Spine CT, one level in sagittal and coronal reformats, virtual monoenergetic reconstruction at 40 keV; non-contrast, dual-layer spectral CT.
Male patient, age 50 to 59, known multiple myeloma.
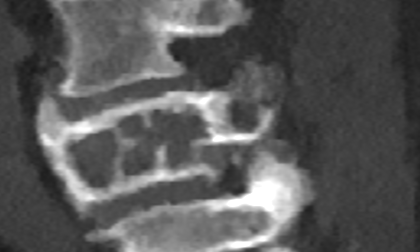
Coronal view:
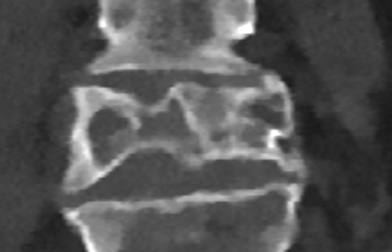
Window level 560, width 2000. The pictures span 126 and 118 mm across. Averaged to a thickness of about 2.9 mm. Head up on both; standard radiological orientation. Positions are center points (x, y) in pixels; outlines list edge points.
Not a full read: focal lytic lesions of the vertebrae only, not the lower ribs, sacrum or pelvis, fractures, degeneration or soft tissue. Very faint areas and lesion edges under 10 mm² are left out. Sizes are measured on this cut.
Region: lumbar spine.
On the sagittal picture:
Lytic lesion, 1.7 x 1.4 cm, outline (105, 131) (114, 135) (117, 147) (111, 160) (107, 184) (92, 186) (79, 173) (76, 157) (69, 148) (89, 136). 2.9 x 1.8 cm lytic lesion, outline (191, 109) (196, 110) (194, 114) (205, 125) (205, 135) (189, 141) (190, 159) (174, 168) (167, 161) (167, 145) (158, 144) (153, 147) (150, 170) (125, 173) (125, 156) (144, 137) (126, 134) (118, 125) (121, 120) (136, 115) (144, 127) (149, 127) (154, 110) (187, 115). Lytic lesion, 1.0 x 0.8 cm, outline (236, 102) (251, 104) (257, 109) (254, 117) (257, 123) (252, 129) (242, 130) (232, 123) (232, 105).
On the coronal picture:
Lytic lesion, 2.1 x 1.3 cm, seen as 2 separate areas, of which the first was measured, outline (174, 102) (182, 108) (186, 128) (193, 137) (198, 138) (201, 152) (184, 150) (181, 145) (162, 136) (136, 134) (142, 125) (142, 118) (166, 113) (168, 106) and outline (105, 107) (114, 110) (119, 117) (126, 118) (127, 125) (108, 136) (111, 156) (106, 162) (100, 162) (92, 151) (94, 146) (89, 137) (89, 123) (96, 112). Lytic lesion, 0.8 x 0.6 cm, outline (252, 127) (263, 128) (266, 132) (260, 138) (261, 146) (251, 146) (247, 141) (241, 140) (243, 133). Lytic lesion, 1.1 x 1.0 cm, outline (274, 94) (279, 94) (283, 101) (282, 104) (270, 107) (272, 111) (280, 113) (279, 126) (264, 124) (249, 110) (249, 106) (256, 100) (267, 99). Lytic lesion, 1.0 x 0.5 cm, outline (209, 220) (218, 220) (236, 227) (237, 230) (213, 236) (205, 226).